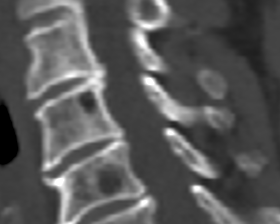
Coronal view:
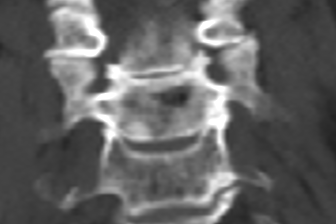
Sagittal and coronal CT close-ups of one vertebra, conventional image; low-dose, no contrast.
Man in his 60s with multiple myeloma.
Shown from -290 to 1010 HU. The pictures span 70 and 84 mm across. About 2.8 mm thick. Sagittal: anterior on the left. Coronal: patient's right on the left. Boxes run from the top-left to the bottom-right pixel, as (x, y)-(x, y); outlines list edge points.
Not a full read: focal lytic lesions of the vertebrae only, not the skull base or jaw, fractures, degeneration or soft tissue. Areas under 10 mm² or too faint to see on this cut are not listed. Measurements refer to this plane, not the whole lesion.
Region: cervical spine.
The pictures are centered on C4. Neighbors in view: C2, C3, C5 and C6.
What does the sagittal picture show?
0.5 x 0.4 cm lytic lesion, at (80, 92)-(94, 112). 0.7 x 0.6 cm lytic lesion, outline (101, 169) (116, 172) (120, 179) (120, 186) (109, 196) (99, 190).
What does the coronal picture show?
Lytic lesion, 1.0 x 0.5 cm, outline (184, 84) (192, 87) (182, 106) (165, 106) (154, 96).
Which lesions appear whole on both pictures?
The lesion at (80, 92)-(94, 112) (sagittal) is the one at (154, 84)-(192, 107) (coronal): 4 mm front to back, 10 mm side to side, 6 mm tall.